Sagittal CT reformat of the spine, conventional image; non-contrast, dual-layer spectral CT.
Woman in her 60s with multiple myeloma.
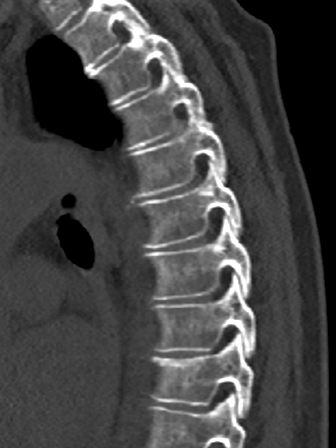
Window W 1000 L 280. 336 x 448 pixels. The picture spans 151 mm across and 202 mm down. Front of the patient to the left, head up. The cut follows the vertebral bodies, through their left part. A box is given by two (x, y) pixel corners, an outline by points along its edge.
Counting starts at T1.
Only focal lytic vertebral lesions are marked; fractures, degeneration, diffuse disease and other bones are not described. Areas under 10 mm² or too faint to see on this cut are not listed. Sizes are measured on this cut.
The image shows T1 to T10.
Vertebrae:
T1: (39, 0)-(80, 28); T2: (65, 0)-(148, 70); T3: (91, 25)-(183, 102); T4: (118, 64)-(209, 147); T5: (133, 113)-(226, 196); T6: (143, 163)-(242, 248); T7: (149, 218)-(250, 298); T8: (156, 275)-(255, 356); T9: (152, 334)-(252, 416); T10: (148, 394)-(244, 447)
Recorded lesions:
Lytic lesion, 9 mm, at (197, 272)-(213, 290).
Lytic lesion, 7 mm, at (195, 429)-(209, 441).